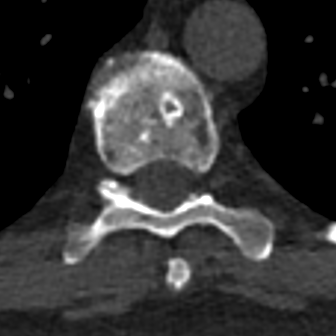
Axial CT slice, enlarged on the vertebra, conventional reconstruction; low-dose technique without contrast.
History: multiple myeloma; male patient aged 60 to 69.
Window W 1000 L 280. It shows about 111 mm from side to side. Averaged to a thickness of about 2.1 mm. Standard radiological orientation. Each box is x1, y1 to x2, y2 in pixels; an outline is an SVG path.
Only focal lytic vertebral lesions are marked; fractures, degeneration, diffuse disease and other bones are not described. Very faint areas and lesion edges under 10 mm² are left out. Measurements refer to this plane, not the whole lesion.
Thoracic spine.
The vertebra's cross-section is at x1=62 y1=54 x2=271 y2=263.
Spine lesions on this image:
Lytic lesion, 8 x 4 mm, at x1=195 y1=125 x2=206 y2=147.
Summary: one lytic lesion.